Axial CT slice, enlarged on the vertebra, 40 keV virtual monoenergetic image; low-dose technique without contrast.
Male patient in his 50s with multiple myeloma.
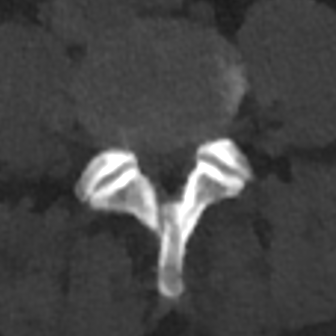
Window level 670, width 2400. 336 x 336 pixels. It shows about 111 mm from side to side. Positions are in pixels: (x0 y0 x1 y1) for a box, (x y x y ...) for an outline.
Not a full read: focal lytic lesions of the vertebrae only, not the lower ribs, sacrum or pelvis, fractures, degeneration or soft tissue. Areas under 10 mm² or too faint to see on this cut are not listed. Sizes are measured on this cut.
Lumbar spine.
Levels in the slice: L4 and L5.
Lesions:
No lytic lesion was outlined on this cut.